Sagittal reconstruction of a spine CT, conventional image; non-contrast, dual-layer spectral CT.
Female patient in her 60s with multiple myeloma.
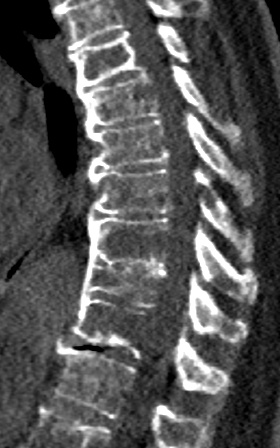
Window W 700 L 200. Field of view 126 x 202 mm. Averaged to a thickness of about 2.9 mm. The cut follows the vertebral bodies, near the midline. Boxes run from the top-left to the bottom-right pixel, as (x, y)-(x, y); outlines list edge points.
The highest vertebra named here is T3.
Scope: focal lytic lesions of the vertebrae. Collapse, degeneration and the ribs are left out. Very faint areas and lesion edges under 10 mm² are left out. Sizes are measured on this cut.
Levels shown: T3 to L1.
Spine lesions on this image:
- 0.5 x 0.3 cm lytic lesion, at (77, 10)-(87, 16).
- 2.1 x 1.0 cm lytic lesion, at (85, 45)-(126, 78); mean about 70 HU.
- 1.0 x 0.8 cm lytic lesion, at (133, 84)-(154, 101); mean about 60 HU.
- 0.9 x 0.8 cm lytic lesion, at (112, 184)-(130, 202); mean about 50 HU.
- 0.5 x 0.4 cm lytic lesion, at (157, 194)-(165, 204).
- 2.8 x 1.5 cm lytic lesion, outline (120, 225) (127, 227) (142, 225) (146, 235) (162, 231) (165, 234) (165, 246) (160, 253) (151, 250) (141, 257) (129, 255) (112, 257) (105, 246) (105, 240); mean about 40 HU.
- 1.2 x 0.8 cm lytic lesion, at (92, 270)-(118, 286); mean about 50 HU.
- 1.0 x 0.5 cm lytic lesion, at (142, 278)-(164, 289).
- 2.7 x 1.5 cm lytic lesion, outline (92, 304) (122, 307) (127, 313) (136, 315) (139, 319) (136, 324) (136, 340) (131, 340) (116, 332) (103, 335) (99, 331) (95, 331) (90, 335) (82, 330) (81, 327) (85, 323) (87, 311); mean about 50 HU.
- Partly shown lytic lesion, in 2 parts, outline (50, 417) (56, 419) (56, 421) (52, 423) (50, 430) (53, 437) (56, 437) (57, 434) (66, 434) (68, 436) (82, 435) (80, 445) (78, 447) (31, 447) (36, 434) and (88, 443)-(102, 447); mean about 50 HU.